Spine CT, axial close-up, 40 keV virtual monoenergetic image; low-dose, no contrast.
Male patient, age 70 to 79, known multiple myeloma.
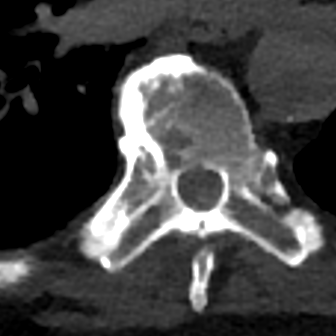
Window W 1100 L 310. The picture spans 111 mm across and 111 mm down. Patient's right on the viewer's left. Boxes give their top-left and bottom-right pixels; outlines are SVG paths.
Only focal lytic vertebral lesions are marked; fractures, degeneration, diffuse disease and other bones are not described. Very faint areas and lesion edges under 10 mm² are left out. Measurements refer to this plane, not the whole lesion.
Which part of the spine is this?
Region: thoracic spine.
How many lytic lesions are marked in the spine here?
Two focal osteolytic lesions.
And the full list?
13 x 10 mm focal osteolytic lesion, outline M171 128L191 138L190 145L174 150V153L180 157V163L176 168L169 165L158 139Z.
10 x 4 mm focal osteolytic lesion, at x1=191 y1=81 x2=217 y2=99.